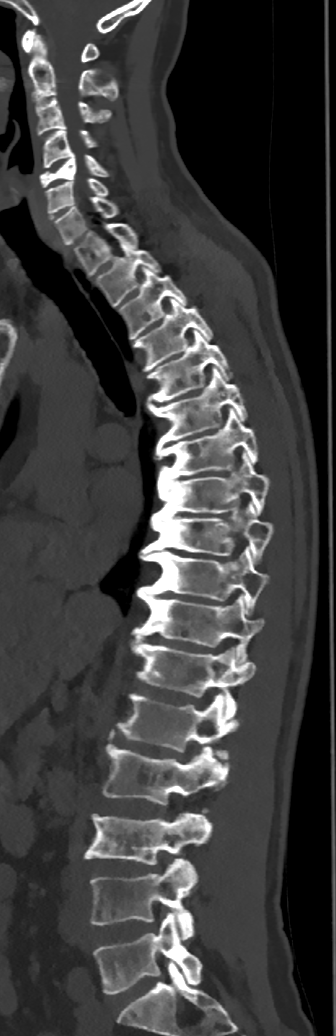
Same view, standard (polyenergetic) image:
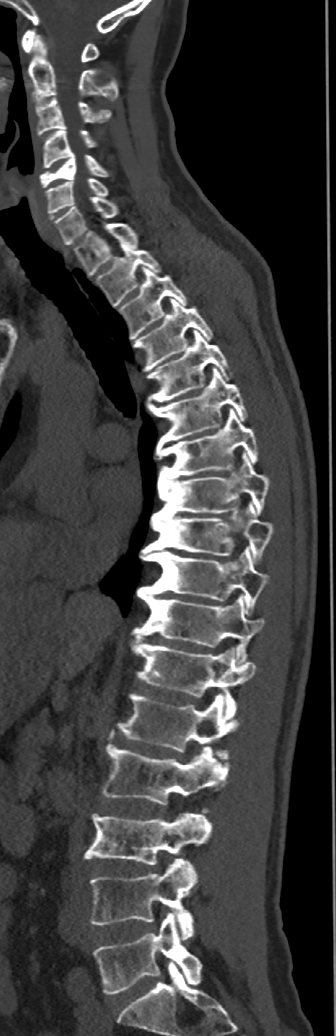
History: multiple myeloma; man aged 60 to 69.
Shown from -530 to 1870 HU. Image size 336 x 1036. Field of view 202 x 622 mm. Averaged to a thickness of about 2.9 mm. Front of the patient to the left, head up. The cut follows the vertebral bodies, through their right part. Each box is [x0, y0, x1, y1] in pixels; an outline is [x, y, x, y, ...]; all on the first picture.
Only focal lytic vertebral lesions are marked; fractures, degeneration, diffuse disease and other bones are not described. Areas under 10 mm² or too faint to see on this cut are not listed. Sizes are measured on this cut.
First image: spine CT, sagittal reformat, monoenergetic 40 keV image; low-dose technique without contrast.
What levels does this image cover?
The image shows C1 to L5.
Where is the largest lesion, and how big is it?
Lytic lesion, 17 x 10 mm, at [125, 833, 149, 855].
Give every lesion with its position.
Lytic lesion, 6 x 5 mm, at [36, 70, 45, 77].
Lytic lesion, 5 x 4 mm, at [58, 141, 64, 148].
Lytic lesion, 6 x 4 mm, at [79, 248, 89, 254].
Lytic lesion, 6 x 4 mm, at [142, 313, 149, 320].
Lytic lesion, 6 x 4 mm, at [173, 327, 181, 333].
Lytic lesion, 5 x 4 mm, at [176, 379, 182, 386].
Lytic lesion, 6 x 4 mm, at [191, 375, 198, 383].
Lytic lesion, 7 x 5 mm, at [186, 415, 193, 425].
Lytic lesion, 6 x 4 mm, at [194, 523, 202, 530].
Lytic lesion, 6 x 4 mm, at [181, 630, 188, 636].
Lytic lesion, 15 x 9 mm, at [184, 667, 206, 683].
Lytic lesion, 12 x 9 mm, at [197, 721, 216, 735].
Lytic lesion, 13 x 10 mm, seen as 2 separate areas, of which the first was measured, [137, 766, 156, 785] and [164, 771, 171, 779].
Lytic lesion, 17 x 10 mm, at [125, 833, 149, 855].
Lytic lesion, 4 x 3 mm, at [146, 853, 151, 858].
Lytic lesion, 7 x 4 mm, at [165, 836, 174, 845].
Lytic lesion, 6 x 3 mm, at [96, 909, 100, 918].